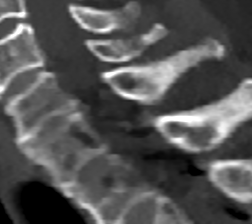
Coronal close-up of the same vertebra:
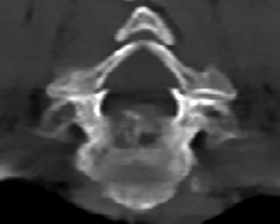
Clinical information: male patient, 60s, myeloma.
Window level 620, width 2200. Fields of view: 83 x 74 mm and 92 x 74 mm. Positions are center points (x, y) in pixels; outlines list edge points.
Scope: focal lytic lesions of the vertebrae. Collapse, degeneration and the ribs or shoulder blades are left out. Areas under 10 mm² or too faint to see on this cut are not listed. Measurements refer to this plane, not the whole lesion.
Two enlarged CT reformats of a vertebra, sagittal then coronal, 40 keV virtual monoenergetic image; unenhanced low-dose dual-energy scan.
The pictures show the cervical and thoracic spine.
Centered on C7. Neighbors in view: C4, C5, C6, T1 and T2.
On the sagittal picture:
- Focal osteolytic lesion, 9 by 3 mm, at center (81, 135).
- Focal osteolytic lesion, 4 by 3 mm, at center (107, 181).
- Focal osteolytic lesion, 5 by 4 mm, at center (131, 180).
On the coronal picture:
Focal osteolytic lesion, 5 by 4 mm, at center (121, 142).
Focal osteolytic lesion, 6 by 4 mm, at center (146, 138).
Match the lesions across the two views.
Sagittal center (81, 135) matches coronal center (146, 138).